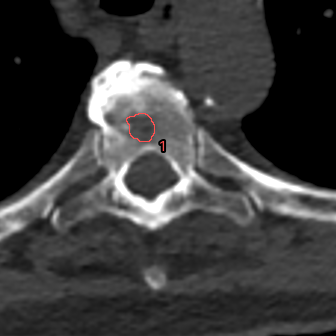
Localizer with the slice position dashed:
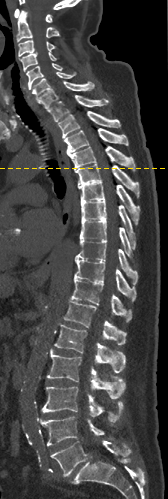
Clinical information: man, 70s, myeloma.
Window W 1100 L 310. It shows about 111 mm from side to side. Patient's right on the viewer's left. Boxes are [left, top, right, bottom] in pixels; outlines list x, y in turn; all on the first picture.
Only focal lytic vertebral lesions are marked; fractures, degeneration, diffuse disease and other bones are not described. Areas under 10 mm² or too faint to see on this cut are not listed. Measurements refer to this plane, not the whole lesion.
Top picture: spine CT, axial close-up, conventional image; non-contrast, dual-layer spectral CT.
Levels in the slice: T4 and T5.
Vertebra: [53, 61, 253, 232].
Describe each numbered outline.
1. 10 mm lytic lesion, at [127, 114, 153, 140].